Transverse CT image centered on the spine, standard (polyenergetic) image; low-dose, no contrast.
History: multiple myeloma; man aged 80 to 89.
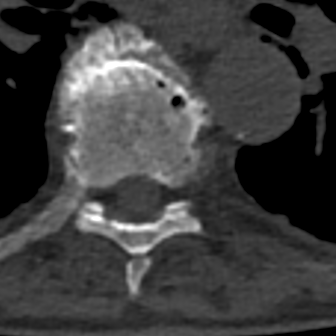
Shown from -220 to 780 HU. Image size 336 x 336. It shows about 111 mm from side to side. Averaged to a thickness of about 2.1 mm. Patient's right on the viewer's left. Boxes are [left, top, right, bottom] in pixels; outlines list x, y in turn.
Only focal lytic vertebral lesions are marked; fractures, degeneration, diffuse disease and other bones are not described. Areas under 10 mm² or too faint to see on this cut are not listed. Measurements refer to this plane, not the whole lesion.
The slice lies in the thoracic spine.
The vertebra's cross-section is at [61, 37, 208, 255].
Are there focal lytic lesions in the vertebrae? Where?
- 5 mm osteolytic lesion, at [171, 96, 184, 107].